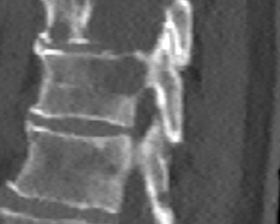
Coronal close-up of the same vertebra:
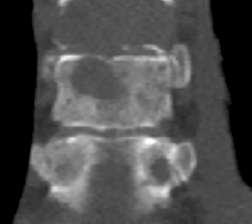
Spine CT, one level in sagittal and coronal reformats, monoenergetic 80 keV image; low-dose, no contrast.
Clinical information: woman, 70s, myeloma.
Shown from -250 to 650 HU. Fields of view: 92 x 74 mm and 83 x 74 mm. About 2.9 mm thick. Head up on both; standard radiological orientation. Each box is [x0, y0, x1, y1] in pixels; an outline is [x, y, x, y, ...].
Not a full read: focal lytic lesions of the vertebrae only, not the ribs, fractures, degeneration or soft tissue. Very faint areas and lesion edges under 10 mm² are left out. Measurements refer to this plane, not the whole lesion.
The pictures show the thoracic spine.
Centered on T10. Neighbors in view: T9, T11 and T12.
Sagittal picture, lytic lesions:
Partly shown lytic lesion, in 2 parts, outline [92, 0, 171, 2, 163, 6, 162, 20, 158, 25, 128, 23, 112, 39, 96, 41, 84, 33, 92, 18] and [51, 19, 68, 46].
1.8 x 1.3 cm lytic lesion, at [89, 57, 142, 97].
0.7 x 0.5 cm lytic lesion, at [45, 149, 62, 168].
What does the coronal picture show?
- Partly shown lytic lesion, outline [72, 0, 162, 0, 166, 6, 163, 31, 170, 37, 169, 45, 162, 47, 147, 42, 144, 30, 130, 23, 94, 23, 79, 32, 63, 16].
- 1.7 x 1.3 cm lytic lesion, at [70, 58, 116, 98].
- 0.8 x 0.6 cm lytic lesion, at [152, 157, 169, 182].
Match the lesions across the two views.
Sagittal [89, 57, 142, 97] matches coronal [70, 58, 116, 98]; AP 18 mm, transverse 15 mm, craniocaudal 13 mm.